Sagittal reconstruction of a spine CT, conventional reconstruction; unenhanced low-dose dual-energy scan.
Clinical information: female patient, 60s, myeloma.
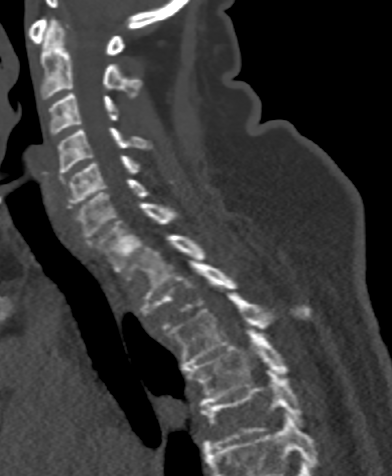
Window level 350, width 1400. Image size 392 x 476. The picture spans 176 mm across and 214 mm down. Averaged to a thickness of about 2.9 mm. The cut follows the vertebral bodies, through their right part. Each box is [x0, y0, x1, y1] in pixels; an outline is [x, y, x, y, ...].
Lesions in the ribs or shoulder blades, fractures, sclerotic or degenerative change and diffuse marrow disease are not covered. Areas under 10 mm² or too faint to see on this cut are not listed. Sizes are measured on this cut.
Levels shown: C1 to T6.
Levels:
C1: [29, 19, 124, 55]
C2: [40, 20, 141, 97]
C3: [49, 94, 117, 133]
C4: [58, 127, 152, 172]
C5: [68, 156, 139, 207]
C6: [76, 179, 147, 236]
C7: [88, 203, 174, 271]
T1: [125, 235, 204, 309]
T2: [144, 262, 235, 328]
T3: [170, 294, 310, 370]
T4: [188, 331, 287, 406]
T5: [202, 372, 302, 444]
T6: [203, 414, 317, 475]
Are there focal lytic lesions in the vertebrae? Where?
5 by 3 mm lytic lesion, at [47, 60, 53, 70].
12 by 10 mm lytic lesion, outline [137, 268, 148, 275, 150, 287, 143, 294, 136, 293, 128, 288, 129, 282].
20 by 12 mm lytic lesion, outline [173, 282, 182, 282, 186, 288, 193, 291, 196, 299, 192, 302, 186, 302, 174, 313, 156, 314, 155, 310, 158, 307, 172, 301, 175, 292].
10 by 6 mm lytic lesion, in 2 parts (size of the first), [179, 326, 198, 340] and [188, 339, 204, 356].
10 by 5 mm lytic lesion, at [205, 366, 217, 387].
5 by 5 mm lytic lesion, at [231, 358, 241, 368].
34 by 14 mm lytic lesion, outline [259, 394, 269, 397, 269, 402, 265, 404, 267, 410, 260, 426, 240, 426, 220, 439, 206, 437, 207, 428, 218, 423, 216, 415, 219, 412, 249, 402].
Partly shown lytic lesion, at [218, 457, 245, 475].
11 by 6 mm lytic lesion, at [264, 447, 280, 467].